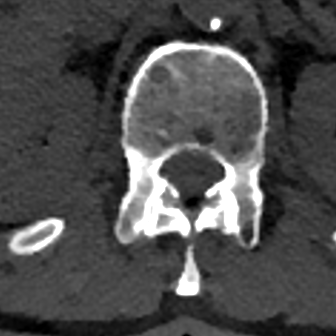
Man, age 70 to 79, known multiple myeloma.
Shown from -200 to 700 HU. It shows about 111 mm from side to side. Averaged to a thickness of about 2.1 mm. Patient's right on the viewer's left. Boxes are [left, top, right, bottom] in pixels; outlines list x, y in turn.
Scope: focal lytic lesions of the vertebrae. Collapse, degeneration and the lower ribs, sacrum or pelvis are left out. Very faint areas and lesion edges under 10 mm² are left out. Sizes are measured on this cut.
Axial CT of the spine, zoomed in, virtual monoenergetic reconstruction at 40 keV; unenhanced low-dose dual-energy scan.
Region: thoracic and lumbar spine.
Levels in the slice: T12 and L1.
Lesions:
0.5 x 0.3 cm osteolytic lesion, at [153, 69, 167, 79].
0.4 x 0.3 cm osteolytic lesion, at [199, 132, 210, 142].